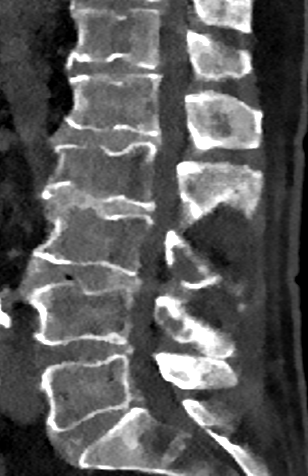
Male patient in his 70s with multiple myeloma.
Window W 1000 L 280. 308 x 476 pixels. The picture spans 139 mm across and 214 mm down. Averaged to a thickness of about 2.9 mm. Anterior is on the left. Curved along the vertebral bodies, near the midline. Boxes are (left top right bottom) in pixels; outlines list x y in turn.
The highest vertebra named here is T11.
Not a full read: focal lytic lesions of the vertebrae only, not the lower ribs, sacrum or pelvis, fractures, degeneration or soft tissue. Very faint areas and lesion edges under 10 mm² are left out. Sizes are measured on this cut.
Sagittal CT reformat of the spine, 40 keV virtual monoenergetic image; low-dose technique without contrast.
Vertebrae in view: T11 to L5.
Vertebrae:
T11: (147 0 251 32)
T12: (68 4 250 79)
L1: (66 74 260 150)
L2: (44 142 261 219)
L3: (33 205 240 291)
L4: (29 282 232 357)
L5: (42 353 236 431)
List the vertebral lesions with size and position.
| Label | Size on this cut | Position |
|---|---|---|
| osteolytic lesion | 18 by 9 mm | (173 248 202 280) |